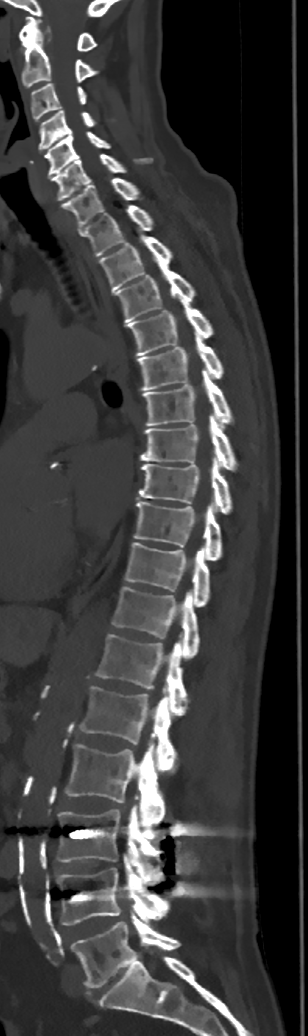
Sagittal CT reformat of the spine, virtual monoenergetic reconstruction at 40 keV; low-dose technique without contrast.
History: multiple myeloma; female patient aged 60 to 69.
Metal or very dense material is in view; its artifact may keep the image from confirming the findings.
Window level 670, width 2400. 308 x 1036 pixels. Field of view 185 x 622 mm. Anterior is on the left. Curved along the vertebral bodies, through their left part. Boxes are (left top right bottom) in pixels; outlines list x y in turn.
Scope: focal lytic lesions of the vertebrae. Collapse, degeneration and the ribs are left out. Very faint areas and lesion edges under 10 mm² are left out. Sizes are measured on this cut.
Vertebrae in view: C1 to L5.
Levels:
C1: (19 17 96 51); C2: (22 29 95 86); C3: (32 83 85 119); C4: (40 110 93 149); C5: (44 132 109 176); C6: (51 154 148 199); C7: (61 178 137 226); T1: (79 206 152 255); T2: (100 235 170 290); T3: (115 261 193 322); T4: (127 303 212 355); T5: (138 336 223 389); T6: (143 370 232 425); T7: (140 417 235 470); T8: (139 459 232 512); T9: (133 502 221 560); T10: (125 542 209 606); T11: (111 588 199 657); T12: (96 634 187 714); L1: (80 687 174 770); L2: (65 744 164 837); L3: (57 806 163 884); L4: (57 857 168 925); L5: (71 916 179 986)
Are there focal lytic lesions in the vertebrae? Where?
| Label | Size on this cut | Position |
|---|---|---|
| lytic lesion | 0.5 x 0.4 cm | (30 58 36 65) |
| lytic lesion | 0.6 x 0.3 cm | (41 100 46 107) |
| lytic lesion | 0.6 x 0.4 cm | (83 198 89 206) |
| lytic lesion | 0.5 x 0.4 cm | (160 371 166 377) |
| lytic lesion | 0.9 x 0.4 cm | (168 397 174 412) |
| lytic lesion | 1.3 x 0.5 cm | (157 437 165 457) |
| lytic lesion | 0.6 x 0.4 cm | (164 525 170 534) |
| lytic lesion | 0.7 x 0.4 cm | (84 757 92 768) |
| lytic lesion | 1.5 x 0.6 cm | (91 947 104 969) |
| lytic lesion | 0.5 x 0.3 cm | (93 970 98 977) |
| lytic lesion | 0.6 x 0.4 cm | (112 950 120 957) |